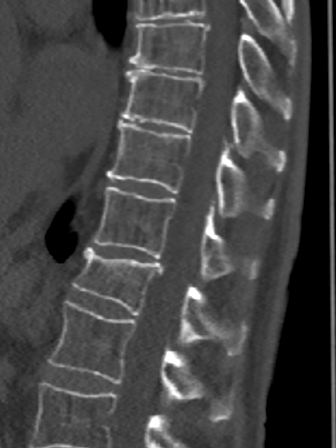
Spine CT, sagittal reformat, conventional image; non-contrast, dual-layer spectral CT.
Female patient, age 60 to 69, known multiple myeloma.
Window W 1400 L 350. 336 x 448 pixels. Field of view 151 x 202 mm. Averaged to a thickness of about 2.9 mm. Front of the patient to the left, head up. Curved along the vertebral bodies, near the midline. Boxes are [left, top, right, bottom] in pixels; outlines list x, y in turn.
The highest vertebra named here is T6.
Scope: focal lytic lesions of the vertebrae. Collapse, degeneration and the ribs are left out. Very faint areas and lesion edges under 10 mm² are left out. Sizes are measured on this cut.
Vertebrae in view: T6 to L2.
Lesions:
[{"label": "osteolytic lesion", "size": "partly visible", "location": "[142, 0, 159, 15]"},
{"label": "osteolytic lesion", "size": "12 x 9 mm", "location": "[151, 33, 171, 59]"},
{"label": "osteolytic lesion", "size": "7 x 4 mm", "location": "[143, 99, 153, 113]"},
{"label": "osteolytic lesion", "size": "11 x 7 mm", "location": "[104, 219, 127, 237]"},
{"label": "osteolytic lesion", "size": "4 x 4 mm", "location": "[47, 434, 55, 442]"}]